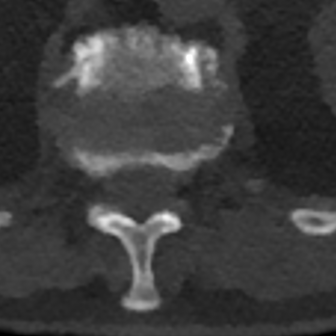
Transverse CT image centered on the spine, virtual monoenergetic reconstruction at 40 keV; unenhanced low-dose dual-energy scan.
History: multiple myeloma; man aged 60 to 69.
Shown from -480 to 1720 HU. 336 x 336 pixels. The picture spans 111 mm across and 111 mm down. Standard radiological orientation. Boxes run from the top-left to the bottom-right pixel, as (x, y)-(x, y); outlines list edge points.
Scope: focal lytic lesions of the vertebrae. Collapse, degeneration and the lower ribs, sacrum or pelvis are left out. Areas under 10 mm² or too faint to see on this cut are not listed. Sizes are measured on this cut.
Thoracic and lumbar spine.
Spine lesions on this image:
No focal lytic lesion is marked on this image.